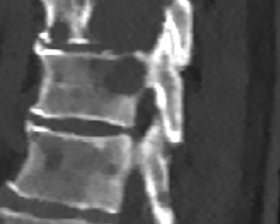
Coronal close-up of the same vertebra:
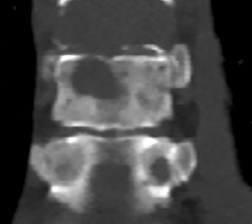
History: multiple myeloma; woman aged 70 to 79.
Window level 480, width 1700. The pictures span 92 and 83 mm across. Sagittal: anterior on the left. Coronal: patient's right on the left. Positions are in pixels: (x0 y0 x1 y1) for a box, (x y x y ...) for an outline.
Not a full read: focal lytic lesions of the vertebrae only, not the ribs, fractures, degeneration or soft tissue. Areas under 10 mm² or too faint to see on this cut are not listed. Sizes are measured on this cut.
Two enlarged CT reformats of a vertebra, sagittal then coronal, 40 keV virtual monoenergetic image; unenhanced low-dose dual-energy scan.
Region: thoracic spine.
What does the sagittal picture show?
Osteolytic lesion, partly visible, seen as 2 separate areas, outline (92 0 171 2 163 6 162 20 158 25 128 23 112 39 96 41 84 33 92 18) and outline (58 19 68 27 68 38 62 46 55 45 51 37 51 28).
Osteolytic lesion, 18 mm, outline (125 57 134 58 141 66 142 71 138 81 132 92 107 97 102 86 104 78 90 70 89 62 92 59 121 60).
Osteolytic lesion, 7 mm, at (45 149 62 168).
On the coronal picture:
Osteolytic lesion, partly visible, outline (72 0 162 0 166 6 163 31 170 37 169 45 162 47 147 42 144 30 130 23 94 23 79 32 63 16).
Osteolytic lesion, 17 mm, outline (86 58 97 59 108 65 114 77 113 83 116 88 114 97 100 98 75 91 70 76 78 62).
Osteolytic lesion, 8 mm, outline (160 157 165 159 169 166 169 176 161 182 152 173 152 166).
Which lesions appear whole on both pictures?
The lesion at (89 57 142 97) (sagittal) is the one at (70 58 116 98) (coronal): 18 mm front to back, 15 mm side to side, 13 mm tall.